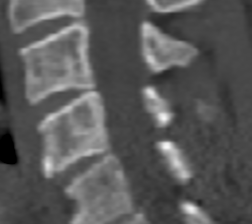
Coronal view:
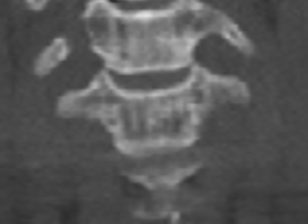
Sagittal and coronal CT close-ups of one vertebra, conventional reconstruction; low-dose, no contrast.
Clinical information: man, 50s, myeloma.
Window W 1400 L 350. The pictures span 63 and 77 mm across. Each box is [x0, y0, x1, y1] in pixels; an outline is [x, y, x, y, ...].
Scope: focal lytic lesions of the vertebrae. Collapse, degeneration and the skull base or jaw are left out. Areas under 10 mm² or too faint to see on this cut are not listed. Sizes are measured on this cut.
Cervical spine.
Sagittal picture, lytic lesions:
8 mm focal osteolytic lesion, outline [63, 118, 68, 121, 69, 138, 64, 150, 53, 131].
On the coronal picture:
Focal osteolytic lesion, 7 mm, outline [93, 15, 102, 17, 108, 28, 85, 34, 82, 23, 90, 22]. 6 mm focal osteolytic lesion, at [175, 13, 199, 28]. 14 mm focal osteolytic lesion, outline [111, 94, 127, 102, 132, 127, 142, 124, 147, 130, 144, 135, 135, 138, 125, 132, 119, 120, 120, 105, 105, 100]. 6 mm focal osteolytic lesion, at [161, 118, 182, 134].
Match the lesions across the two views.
The lesion at [53, 118, 69, 150] (sagittal) is the one at [105, 94, 147, 138] (coronal): 4 mm front to back, 11 mm side to side, 11 mm tall.